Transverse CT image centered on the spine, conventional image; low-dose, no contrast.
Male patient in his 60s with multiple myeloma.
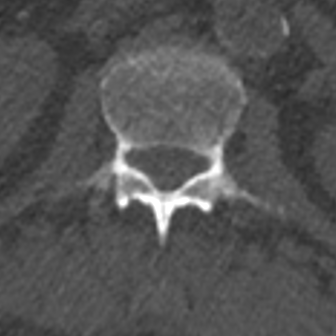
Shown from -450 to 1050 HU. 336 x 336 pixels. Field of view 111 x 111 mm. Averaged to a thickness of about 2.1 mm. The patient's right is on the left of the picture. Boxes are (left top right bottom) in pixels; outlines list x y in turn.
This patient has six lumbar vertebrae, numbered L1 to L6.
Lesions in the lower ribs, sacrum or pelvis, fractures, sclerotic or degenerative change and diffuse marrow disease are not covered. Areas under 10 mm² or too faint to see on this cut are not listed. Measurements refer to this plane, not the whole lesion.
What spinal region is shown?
Lumbar spine.
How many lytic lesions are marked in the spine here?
No focal lytic lesion is marked on this image.